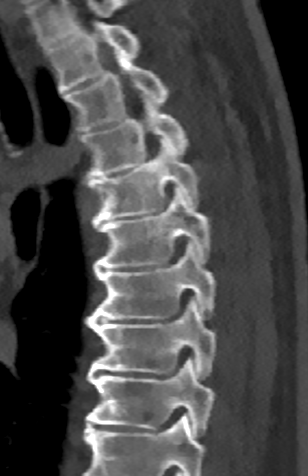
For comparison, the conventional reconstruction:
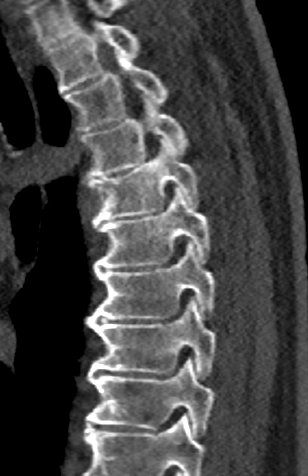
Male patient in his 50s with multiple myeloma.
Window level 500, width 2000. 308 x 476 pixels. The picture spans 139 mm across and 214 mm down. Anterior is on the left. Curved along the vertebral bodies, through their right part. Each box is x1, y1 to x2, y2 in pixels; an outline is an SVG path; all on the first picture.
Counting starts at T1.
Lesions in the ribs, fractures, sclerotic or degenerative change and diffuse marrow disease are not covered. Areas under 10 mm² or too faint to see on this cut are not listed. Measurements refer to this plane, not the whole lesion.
Top picture: spine CT, sagittal reformat, monoenergetic 40 keV image; low-dose technique without contrast.
Vertebrae in view: T1 to T10.
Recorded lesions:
Osteolytic lesion, partly shown, at x1=50 y1=0 x2=59 y2=10. 6 x 3 mm osteolytic lesion, at x1=80 y1=54 x2=90 y2=62. Osteolytic lesion, 9 x 5 mm, at x1=93 y1=93 x2=104 y2=109. Osteolytic lesion, 12 x 6 mm, at x1=114 y1=188 x2=129 y2=212. Osteolytic lesion, 7 x 4 mm, at x1=145 y1=359 x2=158 y2=367. 13 x 7 mm osteolytic lesion, at x1=123 y1=381 x2=152 y2=395. Osteolytic lesion, 6 x 4 mm, at x1=143 y1=412 x2=152 y2=422.
Summary: seven osteolytic lesions.